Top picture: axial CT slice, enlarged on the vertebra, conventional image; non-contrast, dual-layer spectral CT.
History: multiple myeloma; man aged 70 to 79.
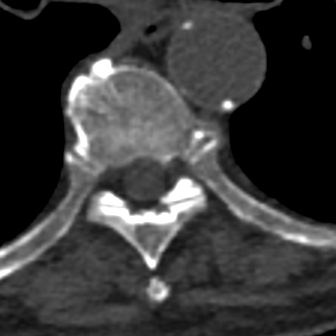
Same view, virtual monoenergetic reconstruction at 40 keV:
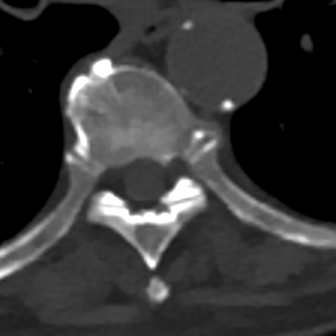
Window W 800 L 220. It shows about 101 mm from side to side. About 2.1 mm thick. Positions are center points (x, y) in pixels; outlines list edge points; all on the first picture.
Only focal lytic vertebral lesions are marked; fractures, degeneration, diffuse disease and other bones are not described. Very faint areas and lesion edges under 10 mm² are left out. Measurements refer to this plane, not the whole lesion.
The slice lies in the thoracic spine.
Lesions:
No lytic lesion was outlined on this cut.